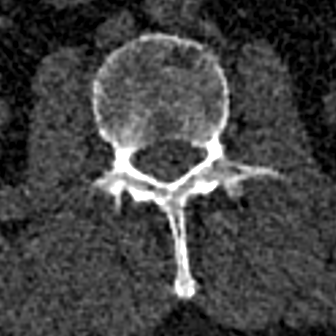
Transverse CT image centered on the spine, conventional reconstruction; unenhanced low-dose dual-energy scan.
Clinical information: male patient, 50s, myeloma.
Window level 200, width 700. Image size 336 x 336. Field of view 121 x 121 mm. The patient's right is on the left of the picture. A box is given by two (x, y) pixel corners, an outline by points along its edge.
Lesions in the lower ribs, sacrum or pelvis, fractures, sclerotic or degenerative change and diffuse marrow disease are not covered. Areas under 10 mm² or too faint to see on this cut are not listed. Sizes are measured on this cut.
Region: lumbar spine.
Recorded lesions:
[{"label": "focal lytic lesion", "size": "12 by 8 mm", "location": "(165, 47)-(196, 68)"}]